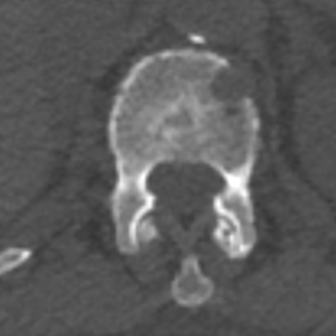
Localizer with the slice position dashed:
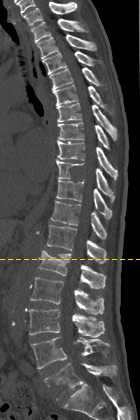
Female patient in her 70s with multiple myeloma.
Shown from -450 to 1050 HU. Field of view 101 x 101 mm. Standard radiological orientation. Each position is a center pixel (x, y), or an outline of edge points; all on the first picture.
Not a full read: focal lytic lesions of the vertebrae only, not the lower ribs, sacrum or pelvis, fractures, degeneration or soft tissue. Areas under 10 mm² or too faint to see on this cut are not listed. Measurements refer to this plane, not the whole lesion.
Top picture: transverse CT image centered on the spine, conventional reconstruction; unenhanced low-dose dual-energy scan.
The slice cuts parts of T12 and L1.
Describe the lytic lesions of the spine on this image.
14 by 10 mm focal lytic lesion, at center (228, 91).
In all, one focal lytic lesion on this image.